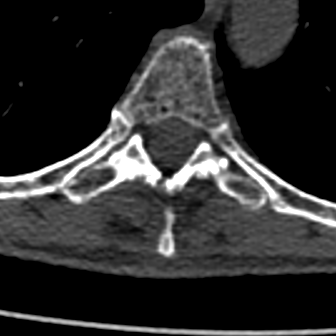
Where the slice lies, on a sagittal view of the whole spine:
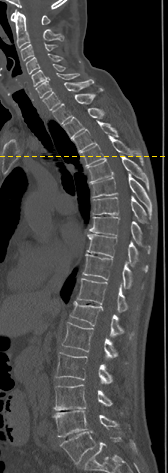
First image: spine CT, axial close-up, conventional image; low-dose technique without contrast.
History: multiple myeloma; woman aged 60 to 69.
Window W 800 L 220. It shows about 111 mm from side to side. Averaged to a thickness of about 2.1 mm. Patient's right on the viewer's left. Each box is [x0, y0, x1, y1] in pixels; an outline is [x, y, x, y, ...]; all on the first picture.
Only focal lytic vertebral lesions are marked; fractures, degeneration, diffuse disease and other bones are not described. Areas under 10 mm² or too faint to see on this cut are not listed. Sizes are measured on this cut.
Levels in the slice: T4 and T5.
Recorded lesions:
[{"label": "lytic lesion", "size": "9 mm", "location": "[144, 75, 156, 103]"},
{"label": "lytic lesion", "size": "5 mm", "location": "[167, 50, 181, 60]"}]